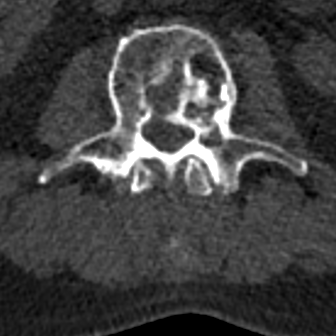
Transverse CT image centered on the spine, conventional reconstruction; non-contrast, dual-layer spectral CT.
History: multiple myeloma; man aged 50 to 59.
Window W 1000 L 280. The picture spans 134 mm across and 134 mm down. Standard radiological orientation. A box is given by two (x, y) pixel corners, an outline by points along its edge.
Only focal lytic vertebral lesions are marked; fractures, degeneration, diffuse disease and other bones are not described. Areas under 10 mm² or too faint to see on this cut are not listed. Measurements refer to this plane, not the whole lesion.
The slice lies in the lumbar spine.
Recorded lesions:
[{"label": "focal osteolytic lesion", "size": "1.7 x 1.3 cm", "location": "seen as 4 separate areas, of which the first was measured, (146, 77)-(179, 114), outline (195, 54) (205, 54) (218, 65) (220, 74) (213, 78) (213, 81) (218, 84) (217, 99) (209, 95) (212, 88) (209, 80) (214, 77) (212, 74) (204, 72) (200, 75) (194, 75) (192, 73) (190, 59), (204, 130)-(221, 146) and (185, 103)-(213, 116)", "density": "attenuation near 40 HU"},
{"label": "focal osteolytic lesion", "size": "1.4 x 0.8 cm", "location": "(222, 142)-(255, 162)", "density": "attenuation near 40 HU"}]